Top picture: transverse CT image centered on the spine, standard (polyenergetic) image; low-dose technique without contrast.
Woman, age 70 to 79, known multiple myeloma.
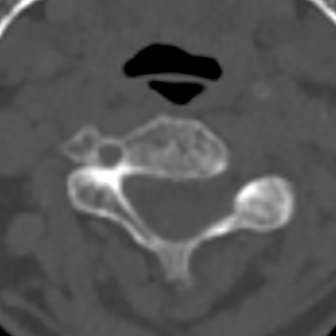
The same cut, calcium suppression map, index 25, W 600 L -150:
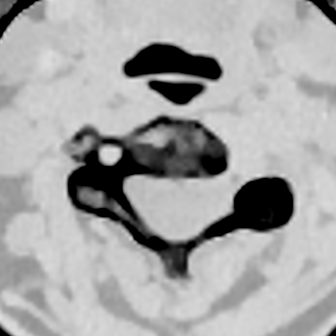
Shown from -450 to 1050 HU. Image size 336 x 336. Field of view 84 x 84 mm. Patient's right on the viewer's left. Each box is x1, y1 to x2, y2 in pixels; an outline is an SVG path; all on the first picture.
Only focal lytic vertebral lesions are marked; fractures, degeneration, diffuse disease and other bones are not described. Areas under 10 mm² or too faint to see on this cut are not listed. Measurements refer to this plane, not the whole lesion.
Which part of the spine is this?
The slice lies in the cervical spine.
Levels in the slice: C3 and C4.
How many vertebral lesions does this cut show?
One focal lytic lesion.
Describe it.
- Focal lytic lesion, 6 x 5 mm, at x1=143 y1=124 x2=163 y2=146.